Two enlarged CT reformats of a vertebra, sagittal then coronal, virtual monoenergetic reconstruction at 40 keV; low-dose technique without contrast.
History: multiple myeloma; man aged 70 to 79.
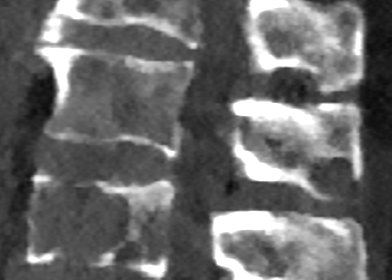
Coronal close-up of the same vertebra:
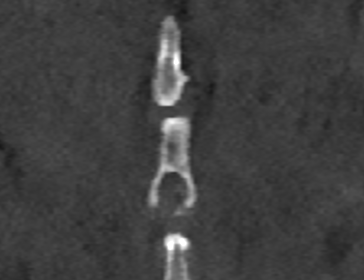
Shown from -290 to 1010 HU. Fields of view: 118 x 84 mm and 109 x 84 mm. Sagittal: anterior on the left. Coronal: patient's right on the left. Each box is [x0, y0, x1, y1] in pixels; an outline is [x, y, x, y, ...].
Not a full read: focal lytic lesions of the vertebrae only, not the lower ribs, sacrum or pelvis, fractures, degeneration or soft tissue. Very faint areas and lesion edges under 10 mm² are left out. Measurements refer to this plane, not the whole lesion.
The pictures show the thoracic and lumbar spine.
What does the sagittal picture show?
[{"label": "osteolytic lesion", "size": "partly shown", "location": "[128, 0, 157, 10]"},
{"label": "osteolytic lesion", "size": "13 by 10 mm", "location": "[311, 157, 352, 190]"},
{"label": "osteolytic lesion", "size": "41 by 22 mm", "location": "outline [65, 183, 93, 185, 125, 198, 129, 241, 141, 241, 142, 226, 153, 213, 163, 236, 160, 255, 149, 260, 144, 252, 119, 262, 115, 246, 81, 258, 60, 246, 39, 250, 34, 215, 41, 203, 41, 188, 50, 192]"},
{"label": "osteolytic lesion", "size": "7 by 4 mm", "location": "[262, 247, 280, 265]"}]
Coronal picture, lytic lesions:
[{"label": "osteolytic lesion", "size": "10 by 8 mm", "location": "[158, 172, 183, 205]"}]
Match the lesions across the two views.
The lesion at [311, 157, 352, 190] (sagittal) is the one at [158, 172, 183, 205] (coronal): 12 mm front to back, 8 mm side to side, 10 mm tall.